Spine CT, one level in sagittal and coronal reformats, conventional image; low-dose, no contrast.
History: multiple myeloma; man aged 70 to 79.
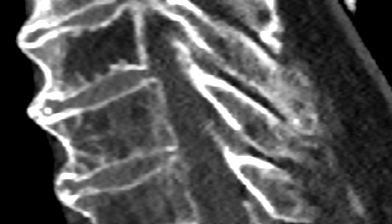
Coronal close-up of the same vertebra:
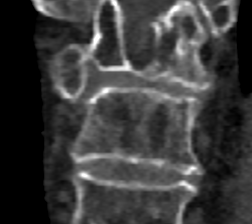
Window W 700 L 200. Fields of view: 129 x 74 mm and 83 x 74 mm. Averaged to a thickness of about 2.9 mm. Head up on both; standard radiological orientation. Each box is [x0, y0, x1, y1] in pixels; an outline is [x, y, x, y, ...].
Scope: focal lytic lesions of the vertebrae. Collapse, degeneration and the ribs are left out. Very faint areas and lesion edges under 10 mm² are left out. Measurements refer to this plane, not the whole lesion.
Region: thoracic spine.
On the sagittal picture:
| Label | Size on this cut | Position |
|---|---|---|
| osteolytic lesion | 30 x 16 mm | outline [126, 12, 130, 13, 133, 24, 136, 58, 133, 61, 120, 58, 108, 65, 108, 71, 96, 71, 89, 80, 80, 74, 67, 78, 64, 60, 69, 43, 85, 30, 102, 30, 111, 26] |
| osteolytic lesion | 10 x 6 mm | in 3 parts (size of the first), [84, 112, 109, 130], [75, 128, 96, 152] and [103, 139, 125, 156] |
| osteolytic lesion | 6 x 4 mm | [131, 106, 146, 118] |
| osteolytic lesion | partly shown | [96, 198, 141, 223] |
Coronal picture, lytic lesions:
| Label | Size on this cut | Position |
|---|---|---|
| osteolytic lesion | 18 x 10 mm | in 2 parts (size of the first), [126, 31, 175, 69] and [96, 6, 119, 65] |
| osteolytic lesion | 5 x 3 mm | [185, 19, 193, 33] |
| osteolytic lesion | 9 x 5 mm | [114, 106, 137, 130] |
| osteolytic lesion | 15 x 6 mm | [147, 104, 166, 149] |
| osteolytic lesion | partly shown | outline [99, 199, 104, 201, 105, 218, 120, 214, 129, 208, 137, 208, 153, 218, 166, 218, 172, 223, 135, 223, 133, 221, 131, 223, 105, 223, 105, 218, 101, 216, 91, 218, 89, 223, 82, 223, 90, 206, 98, 203] |
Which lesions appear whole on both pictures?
Sagittal [131, 106, 146, 118] matches coronal [114, 106, 137, 130]; AP 5 mm, transverse 8 mm, craniocaudal 8 mm.